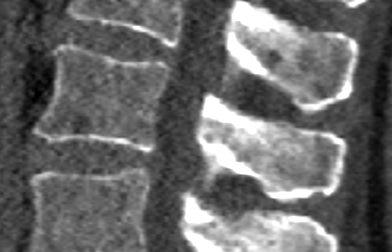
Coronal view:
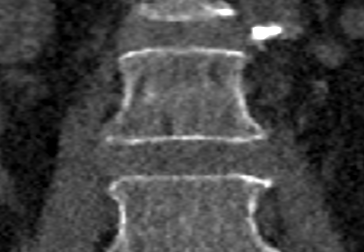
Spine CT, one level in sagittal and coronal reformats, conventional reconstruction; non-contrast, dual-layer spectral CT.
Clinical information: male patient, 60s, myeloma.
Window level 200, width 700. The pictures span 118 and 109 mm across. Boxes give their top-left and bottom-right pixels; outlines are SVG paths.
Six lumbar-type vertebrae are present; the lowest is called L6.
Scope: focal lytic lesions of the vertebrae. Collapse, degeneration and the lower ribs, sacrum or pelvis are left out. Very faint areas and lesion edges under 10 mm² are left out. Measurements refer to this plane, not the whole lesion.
The pictures show the lumbar spine.
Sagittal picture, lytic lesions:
[{"label": "focal lytic lesion", "size": "6 mm", "location": "x1=73 y1=116 x2=88 y2=133"}]
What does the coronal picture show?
[{"label": "focal lytic lesion", "size": "9 mm", "location": "x1=132 y1=76 x2=145 y2=103"},
{"label": "focal lytic lesion", "size": "6 mm", "location": "x1=161 y1=116 x2=172 y2=134"}]
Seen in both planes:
Sagittal x1=73 y1=116 x2=88 y2=133 matches coronal x1=161 y1=116 x2=172 y2=134; AP 5 mm, transverse 3 mm, craniocaudal 6 mm.